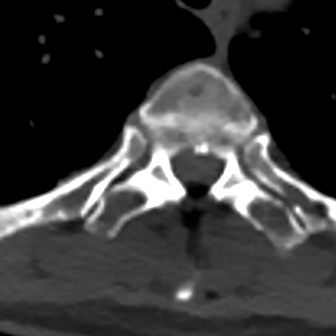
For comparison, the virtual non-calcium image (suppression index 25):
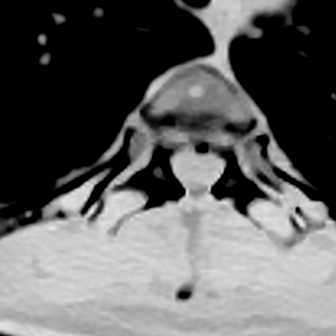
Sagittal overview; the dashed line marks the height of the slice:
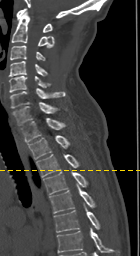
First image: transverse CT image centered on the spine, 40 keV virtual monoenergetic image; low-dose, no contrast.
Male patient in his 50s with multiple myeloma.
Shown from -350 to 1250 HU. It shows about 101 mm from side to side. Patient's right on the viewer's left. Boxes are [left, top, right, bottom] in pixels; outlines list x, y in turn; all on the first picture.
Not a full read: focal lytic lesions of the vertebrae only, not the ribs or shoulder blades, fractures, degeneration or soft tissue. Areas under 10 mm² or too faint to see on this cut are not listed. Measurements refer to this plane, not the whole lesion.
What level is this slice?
Levels in the slice: T3 and T4.
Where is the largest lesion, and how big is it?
Focal osteolytic lesion, 4 x 3 mm, at [190, 84, 203, 96].